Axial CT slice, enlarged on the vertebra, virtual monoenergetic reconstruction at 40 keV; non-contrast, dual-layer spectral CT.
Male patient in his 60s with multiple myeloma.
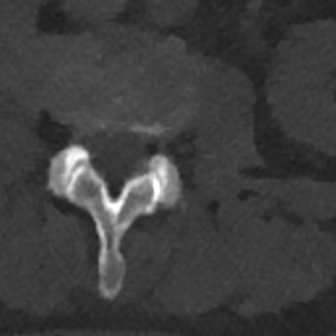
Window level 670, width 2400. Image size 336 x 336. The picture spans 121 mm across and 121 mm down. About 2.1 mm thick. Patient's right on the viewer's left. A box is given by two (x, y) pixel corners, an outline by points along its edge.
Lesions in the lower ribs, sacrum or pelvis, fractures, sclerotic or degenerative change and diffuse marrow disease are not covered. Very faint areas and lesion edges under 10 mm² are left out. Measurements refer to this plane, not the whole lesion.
The slice lies in the lumbar spine.
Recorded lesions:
No lytic lesion was outlined on this cut.